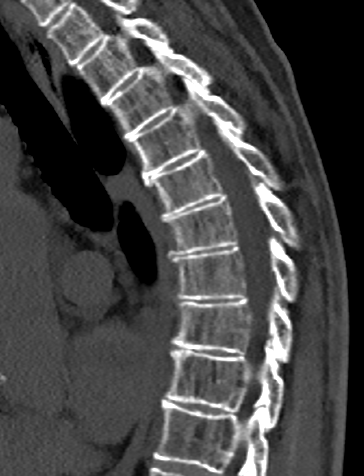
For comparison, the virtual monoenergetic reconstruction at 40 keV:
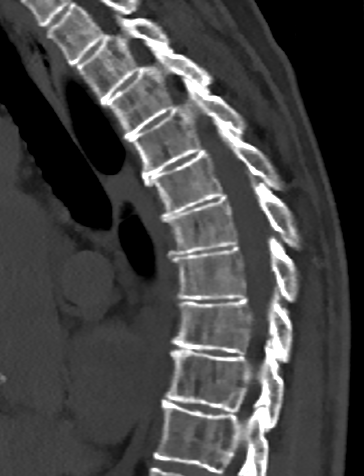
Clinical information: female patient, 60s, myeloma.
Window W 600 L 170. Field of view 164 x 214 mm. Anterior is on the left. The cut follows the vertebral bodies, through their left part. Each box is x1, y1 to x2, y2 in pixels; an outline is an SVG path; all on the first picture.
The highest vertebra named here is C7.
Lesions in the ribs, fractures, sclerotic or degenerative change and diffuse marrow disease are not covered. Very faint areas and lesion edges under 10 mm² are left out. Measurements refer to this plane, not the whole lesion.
First image: sagittal reconstruction of a spine CT, monoenergetic 80 keV image; low-dose, no contrast.
The image shows C7 to T11.
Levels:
C7: x1=21 y1=0 x2=68 y2=25
T1: x1=47 y1=0 x2=137 y2=63
T2: x1=77 y1=19 x2=167 y2=103
T3: x1=105 y1=45 x2=209 y2=136
T4: x1=130 y1=79 x2=243 y2=172
T5: x1=142 y1=125 x2=280 y2=214
T6: x1=162 y1=184 x2=300 y2=253
T7: x1=174 y1=239 x2=297 y2=300
T8: x1=173 y1=296 x2=291 y2=361
T9: x1=167 y1=344 x2=282 y2=428
T10: x1=153 y1=401 x2=267 y2=475
T11: x1=149 y1=467 x2=249 y2=475
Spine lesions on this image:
| Finding | Size | Location |
|---|---|---|
| focal lytic lesion | 10 by 5 mm | in 2 parts (size of the first), x1=97 y1=72 x2=108 y2=92 and x1=107 y1=50 x2=124 y2=59 |
| focal lytic lesion | 9 by 3 mm | x1=158 y1=141 x2=169 y2=158 |
| focal lytic lesion | 7 by 4 mm | x1=231 y1=254 x2=239 y2=268 |
| focal lytic lesion | 8 by 5 mm | x1=187 y1=327 x2=202 y2=341 |
| focal lytic lesion | 9 by 5 mm | x1=194 y1=376 x2=204 y2=395 |
| focal lytic lesion | 10 by 6 mm | x1=210 y1=361 x2=223 y2=382 |
| focal lytic lesion | 14 by 9 mm | in 2 parts (size of the first), x1=211 y1=418 x2=232 y2=449 and x1=190 y1=423 x2=207 y2=458 |